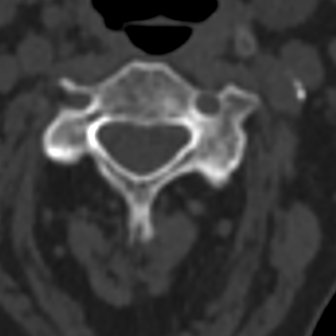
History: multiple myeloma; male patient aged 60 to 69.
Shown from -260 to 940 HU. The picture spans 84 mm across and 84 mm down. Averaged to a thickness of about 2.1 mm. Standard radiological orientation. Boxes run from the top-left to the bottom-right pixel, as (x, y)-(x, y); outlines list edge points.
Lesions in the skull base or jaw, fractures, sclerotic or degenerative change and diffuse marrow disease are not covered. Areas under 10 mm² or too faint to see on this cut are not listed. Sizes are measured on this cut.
Axial CT of the spine, zoomed in, conventional reconstruction; low-dose technique without contrast.
Region: cervical spine.
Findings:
No lytic lesion was outlined on this cut.